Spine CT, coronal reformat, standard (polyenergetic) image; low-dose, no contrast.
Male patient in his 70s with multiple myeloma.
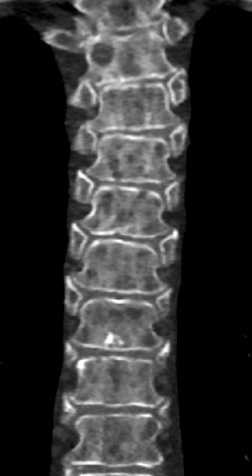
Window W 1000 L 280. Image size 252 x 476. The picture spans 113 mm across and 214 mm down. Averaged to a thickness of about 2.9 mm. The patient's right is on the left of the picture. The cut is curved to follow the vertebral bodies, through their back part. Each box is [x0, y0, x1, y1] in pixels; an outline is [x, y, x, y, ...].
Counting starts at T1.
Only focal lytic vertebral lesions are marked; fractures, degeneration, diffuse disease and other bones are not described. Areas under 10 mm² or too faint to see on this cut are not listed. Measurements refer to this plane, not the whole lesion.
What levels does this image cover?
Levels shown: T1 to T10.
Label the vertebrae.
T1: [74, 0, 164, 31]; T2: [85, 31, 173, 84]; T3: [94, 83, 177, 130]; T4: [87, 134, 173, 183]; T5: [83, 186, 166, 237]; T6: [76, 239, 162, 293]; T7: [72, 299, 160, 350]; T8: [70, 356, 161, 407]; T9: [67, 414, 162, 465]; T10: [80, 473, 149, 475]
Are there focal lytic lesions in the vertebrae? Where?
- 10 mm lytic lesion, at [91, 44, 112, 64].
- 6 mm lytic lesion, at [109, 158, 118, 170].
- 5 mm lytic lesion, at [155, 144, 164, 155].
- 9 mm lytic lesion, in 2 parts (size of the first), [98, 192, 110, 210] and [117, 213, 132, 222].
- 5 mm lytic lesion, at [87, 269, 96, 278].
- 8 mm lytic lesion, in 2 parts (size of the first), [126, 308, 142, 319] and [79, 329, 88, 341].
- 6 mm lytic lesion, at [143, 335, 154, 345].
- 10 mm lytic lesion, at [109, 369, 118, 389].
- 4 mm lytic lesion, at [117, 431, 126, 440].
- 9 mm lytic lesion, at [145, 417, 155, 435].